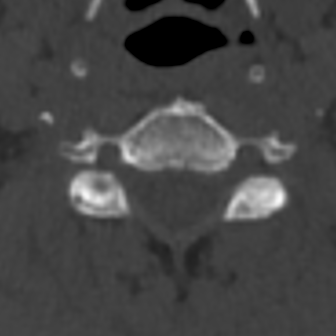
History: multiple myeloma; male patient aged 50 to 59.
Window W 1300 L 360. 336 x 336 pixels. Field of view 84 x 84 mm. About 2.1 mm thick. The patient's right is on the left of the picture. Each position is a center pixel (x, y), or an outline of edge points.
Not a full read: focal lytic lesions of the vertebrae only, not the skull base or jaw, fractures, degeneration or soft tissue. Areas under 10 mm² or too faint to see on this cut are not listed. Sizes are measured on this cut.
Transverse CT image centered on the spine, standard (polyenergetic) image; unenhanced low-dose dual-energy scan.
Region: cervical spine.
Level: C4.
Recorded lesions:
No lytic lesion is recorded on this cut.